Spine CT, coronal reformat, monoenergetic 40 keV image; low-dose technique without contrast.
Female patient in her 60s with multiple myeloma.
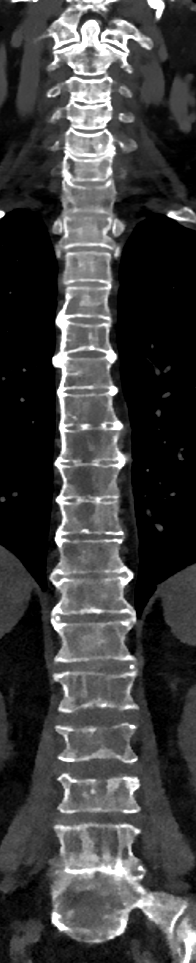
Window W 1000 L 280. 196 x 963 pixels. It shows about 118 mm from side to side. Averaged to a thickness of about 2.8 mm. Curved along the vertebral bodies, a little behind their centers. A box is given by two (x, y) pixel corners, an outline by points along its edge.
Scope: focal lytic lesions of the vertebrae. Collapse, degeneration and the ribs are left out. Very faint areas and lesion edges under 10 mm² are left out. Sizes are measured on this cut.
The image shows C1 to L5.
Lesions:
Focal osteolytic lesion, 8 by 4 mm, at (72, 80)-(78, 91). Focal osteolytic lesion, 12 by 5 mm, at (67, 159)-(75, 176). Focal osteolytic lesion, 5 by 4 mm, at (103, 199)-(110, 206). Focal osteolytic lesion, 12 by 7 mm, at (65, 298)-(80, 313). Focal osteolytic lesion, 12 by 8 mm, seen as 2 separate areas, of which the first was measured, (76, 328)-(90, 345) and (98, 328)-(105, 346). 11 by 6 mm focal osteolytic lesion, at (67, 375)-(83, 385). Focal osteolytic lesion, 22 by 16 mm, seen as 2 separate areas, of which the first was measured, (70, 430)-(99, 461) and (68, 466)-(96, 494). Focal osteolytic lesion, 16 by 11 mm, at (76, 503)-(94, 528). Focal osteolytic lesion, 10 by 9 mm, at (64, 544)-(79, 558). Focal osteolytic lesion, 16 by 11 mm, at (64, 831)-(81, 856). Focal osteolytic lesion, 23 by 16 mm, at (88, 827)-(118, 854). Focal osteolytic lesion, 8 by 3 mm, at (122, 847)-(127, 859).
In all, twelve focal osteolytic lesions on this image.